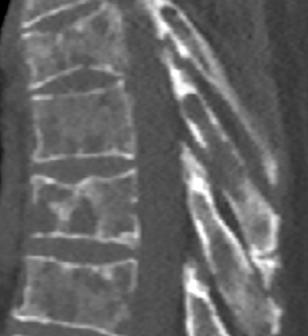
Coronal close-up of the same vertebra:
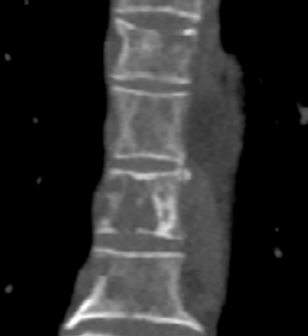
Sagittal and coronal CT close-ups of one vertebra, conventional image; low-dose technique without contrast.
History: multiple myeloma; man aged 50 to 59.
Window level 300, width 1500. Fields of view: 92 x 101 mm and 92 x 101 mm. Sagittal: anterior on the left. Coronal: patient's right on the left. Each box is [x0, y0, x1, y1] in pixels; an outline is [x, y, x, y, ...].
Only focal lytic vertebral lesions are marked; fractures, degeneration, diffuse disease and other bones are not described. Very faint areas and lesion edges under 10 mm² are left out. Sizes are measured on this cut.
Thoracic spine.
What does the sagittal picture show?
[{"label": "lytic lesion", "size": "12 by 5 mm", "location": "[56, 52, 94, 69]"},
{"label": "lytic lesion", "size": "6 by 5 mm", "location": "[92, 16, 107, 33]"},
{"label": "lytic lesion", "size": "11 by 5 mm", "location": "[43, 116, 60, 151]"},
{"label": "lytic lesion", "size": "7 by 5 mm", "location": "[86, 136, 108, 151]"},
{"label": "lytic lesion", "size": "17 by 9 mm", "location": "in 2 parts (size of the first), [27, 186, 68, 231] and [69, 199, 97, 233]"},
{"label": "lytic lesion", "size": "11 by 8 mm", "location": "in 4 parts (size of the first), [40, 292, 77, 319], outline [80, 268, 90, 276, 100, 276, 107, 283, 107, 288, 94, 291, 82, 280, 74, 279, 73, 273], [117, 268, 130, 289] and [105, 302, 118, 315]"}]
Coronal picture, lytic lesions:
[{"label": "lytic lesion", "size": "9 by 5 mm", "location": "in 2 parts (size of the first), [162, 32, 190, 50] and [149, 62, 175, 73]"},
{"label": "lytic lesion", "size": "13 by 7 mm", "location": "[132, 112, 160, 149]"},
{"label": "lytic lesion", "size": "19 by 13 mm", "location": "[110, 180, 155, 229]"},
{"label": "lytic lesion", "size": "9 by 7 mm", "location": "in 2 parts (size of the first), [129, 286, 155, 311] and [106, 276, 128, 299]"}]
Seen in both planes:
The lesion at [43, 116, 60, 151] (sagittal) is the one at [132, 112, 160, 149] (coronal): 5 mm front to back, 8 mm side to side, 11 mm tall.